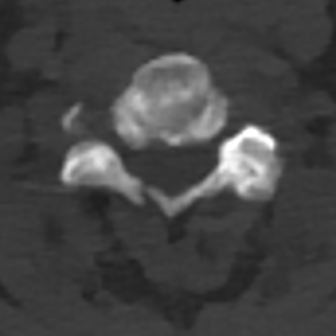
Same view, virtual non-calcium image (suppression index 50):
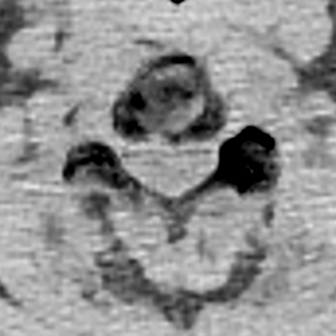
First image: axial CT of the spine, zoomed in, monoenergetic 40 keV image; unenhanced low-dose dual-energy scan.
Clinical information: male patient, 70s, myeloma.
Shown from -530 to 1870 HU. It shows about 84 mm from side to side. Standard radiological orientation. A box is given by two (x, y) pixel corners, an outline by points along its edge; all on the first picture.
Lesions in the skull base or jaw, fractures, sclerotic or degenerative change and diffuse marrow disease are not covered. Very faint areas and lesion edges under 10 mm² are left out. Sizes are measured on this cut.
The slice cuts parts of C2 and C3.
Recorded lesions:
No focal lytic lesion is marked on this image.